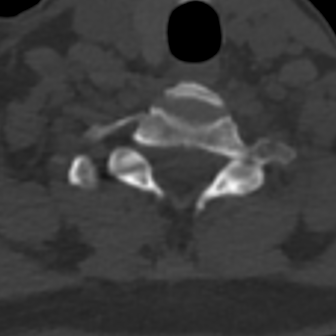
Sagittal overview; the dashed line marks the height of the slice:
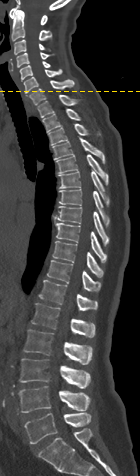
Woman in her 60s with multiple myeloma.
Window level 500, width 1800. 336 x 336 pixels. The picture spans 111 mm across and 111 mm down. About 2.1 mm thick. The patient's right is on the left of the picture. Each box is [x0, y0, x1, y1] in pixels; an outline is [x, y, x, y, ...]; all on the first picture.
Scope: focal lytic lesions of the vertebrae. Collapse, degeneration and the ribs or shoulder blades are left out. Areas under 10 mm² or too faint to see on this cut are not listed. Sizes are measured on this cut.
First image: axial CT of the spine, zoomed in, standard (polyenergetic) image; unenhanced low-dose dual-energy scan.
Levels in the slice: C6, C7 and T1.
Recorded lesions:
No focal lytic lesion is marked on this image.